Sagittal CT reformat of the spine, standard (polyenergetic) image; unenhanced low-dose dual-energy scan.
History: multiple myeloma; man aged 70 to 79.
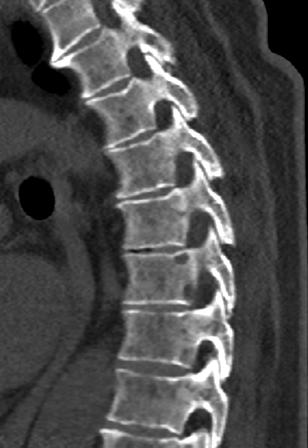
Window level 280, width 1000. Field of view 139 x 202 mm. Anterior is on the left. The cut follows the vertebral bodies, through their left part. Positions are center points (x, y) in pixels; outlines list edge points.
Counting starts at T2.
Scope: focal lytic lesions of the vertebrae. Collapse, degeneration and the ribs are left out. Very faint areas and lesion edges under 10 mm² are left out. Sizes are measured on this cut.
The image shows T2 to T10.
Findings:
| Finding | Size | Location |
|---|---|---|
| lytic lesion | 6 mm | center (161, 282) |
| lytic lesion | 6 mm | center (181, 258) |
| lytic lesion | 6 mm | center (188, 290) |
| lytic lesion | 4 mm | center (151, 390) |